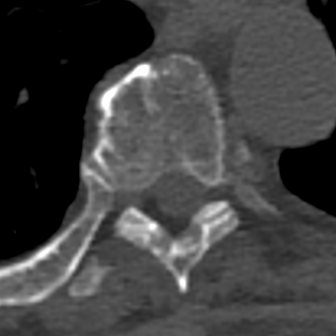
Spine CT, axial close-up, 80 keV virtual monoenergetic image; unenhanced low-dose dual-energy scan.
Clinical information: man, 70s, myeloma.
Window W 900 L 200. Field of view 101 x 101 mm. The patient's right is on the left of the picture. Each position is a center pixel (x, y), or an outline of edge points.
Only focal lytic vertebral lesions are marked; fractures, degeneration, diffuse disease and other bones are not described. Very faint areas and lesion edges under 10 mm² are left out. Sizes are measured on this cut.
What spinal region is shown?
Thoracic spine.
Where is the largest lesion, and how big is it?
10 x 9 mm focal lytic lesion, at center (129, 99).